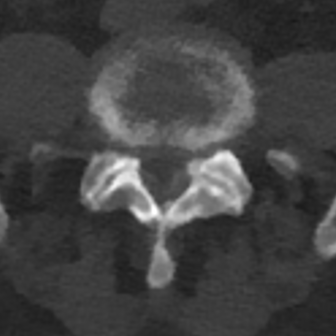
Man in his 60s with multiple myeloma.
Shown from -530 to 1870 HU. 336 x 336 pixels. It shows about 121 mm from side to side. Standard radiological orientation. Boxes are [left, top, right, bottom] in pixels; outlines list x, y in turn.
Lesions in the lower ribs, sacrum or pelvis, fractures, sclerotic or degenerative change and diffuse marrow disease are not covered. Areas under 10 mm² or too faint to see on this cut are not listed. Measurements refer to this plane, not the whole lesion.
Axial CT of the spine, zoomed in, virtual monoenergetic reconstruction at 40 keV; non-contrast, dual-layer spectral CT.
The slice lies in the lumbar spine.
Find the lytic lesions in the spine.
No lytic lesion was outlined on this cut.